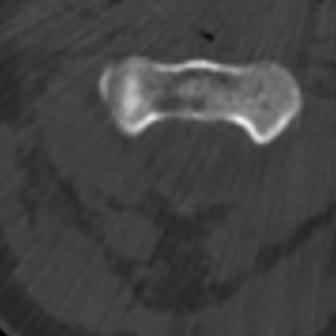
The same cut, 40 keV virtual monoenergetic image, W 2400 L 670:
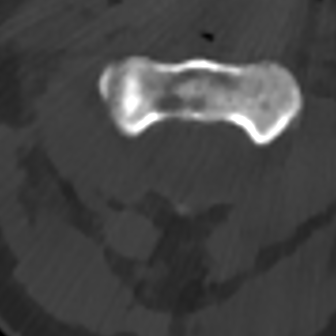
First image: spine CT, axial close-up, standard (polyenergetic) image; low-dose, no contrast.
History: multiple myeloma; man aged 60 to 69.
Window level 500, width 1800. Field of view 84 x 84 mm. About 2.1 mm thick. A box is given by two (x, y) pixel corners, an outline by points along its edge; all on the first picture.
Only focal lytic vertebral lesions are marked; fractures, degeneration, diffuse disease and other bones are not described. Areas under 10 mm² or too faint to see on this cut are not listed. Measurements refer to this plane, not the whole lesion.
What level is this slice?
The slice passes through C2.
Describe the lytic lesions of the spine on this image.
- Osteolytic lesion, 6 mm, seen as 2 separate areas, of which the first was measured, (160, 94)-(182, 108) and (164, 72)-(196, 89).